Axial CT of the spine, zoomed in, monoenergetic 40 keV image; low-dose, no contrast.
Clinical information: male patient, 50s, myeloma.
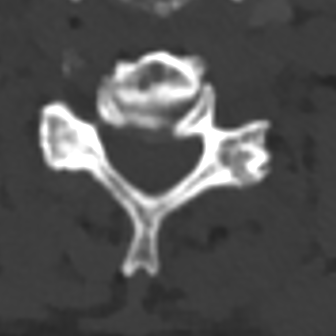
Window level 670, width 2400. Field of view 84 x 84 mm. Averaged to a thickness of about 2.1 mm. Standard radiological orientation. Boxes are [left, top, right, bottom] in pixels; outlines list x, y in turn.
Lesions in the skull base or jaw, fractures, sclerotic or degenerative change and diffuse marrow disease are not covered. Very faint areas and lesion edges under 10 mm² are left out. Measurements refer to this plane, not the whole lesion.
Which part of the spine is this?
Region: cervical spine.
Vertebra: [40, 87, 270, 275].
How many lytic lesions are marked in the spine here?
One osteolytic lesion.
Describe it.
- Osteolytic lesion, 8 mm, outline [155, 63, 163, 67, 163, 78, 141, 89, 139, 80, 150, 72, 150, 66].